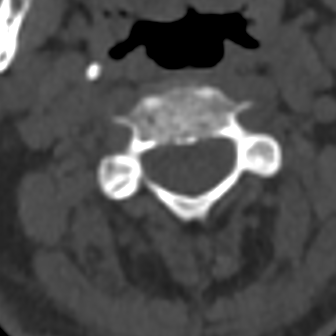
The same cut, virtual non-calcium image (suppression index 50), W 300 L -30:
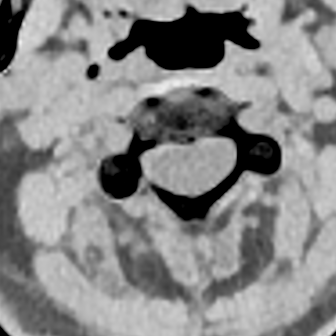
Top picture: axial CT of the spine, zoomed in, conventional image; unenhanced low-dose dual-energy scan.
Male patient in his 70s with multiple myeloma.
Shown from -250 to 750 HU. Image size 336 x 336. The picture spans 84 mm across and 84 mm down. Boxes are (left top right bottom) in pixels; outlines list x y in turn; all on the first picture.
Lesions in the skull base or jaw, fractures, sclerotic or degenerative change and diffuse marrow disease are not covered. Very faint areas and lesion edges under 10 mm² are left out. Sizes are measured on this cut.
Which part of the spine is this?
Region: cervical spine.
The vertebra's cross-section is at (97 87 280 220).
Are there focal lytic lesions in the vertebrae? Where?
No focal lytic lesion is marked on this image.